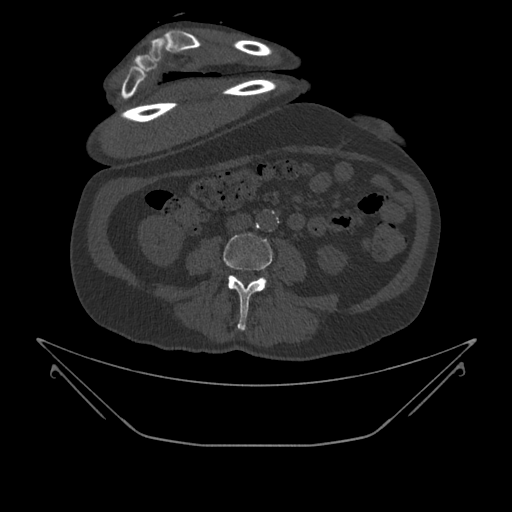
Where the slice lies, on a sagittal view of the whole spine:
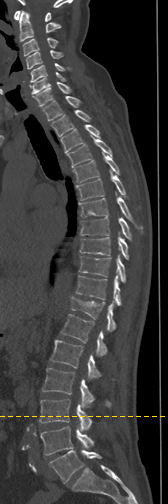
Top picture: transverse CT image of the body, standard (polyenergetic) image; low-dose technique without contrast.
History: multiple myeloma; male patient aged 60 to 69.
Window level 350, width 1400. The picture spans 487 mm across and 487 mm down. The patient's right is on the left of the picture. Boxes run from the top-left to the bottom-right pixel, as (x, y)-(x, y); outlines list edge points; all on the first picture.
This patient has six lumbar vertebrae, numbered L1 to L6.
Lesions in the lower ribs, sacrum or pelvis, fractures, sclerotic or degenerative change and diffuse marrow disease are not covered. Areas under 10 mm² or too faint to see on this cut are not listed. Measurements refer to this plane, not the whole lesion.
This is L4.
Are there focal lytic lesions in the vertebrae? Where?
No lytic lesion is recorded on this cut.